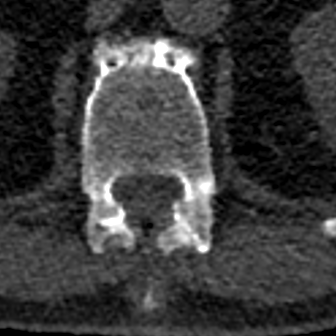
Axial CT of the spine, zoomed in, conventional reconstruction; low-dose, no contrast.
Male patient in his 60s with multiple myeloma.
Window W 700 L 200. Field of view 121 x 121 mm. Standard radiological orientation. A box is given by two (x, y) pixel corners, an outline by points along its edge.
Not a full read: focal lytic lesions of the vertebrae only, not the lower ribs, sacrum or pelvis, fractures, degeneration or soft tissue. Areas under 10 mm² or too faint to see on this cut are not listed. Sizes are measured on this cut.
Region: thoracic and lumbar spine.
Levels in the slice: T12 and L1.
Recorded lesions:
| Label | Size on this cut | Position |
|---|---|---|
| lytic lesion | 9 x 7 mm | outline (148, 89) (154, 91) (157, 99) (162, 102) (160, 107) (139, 107) (137, 102) |